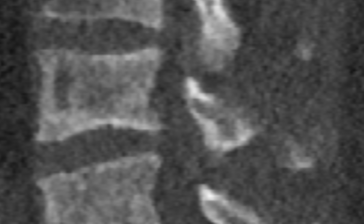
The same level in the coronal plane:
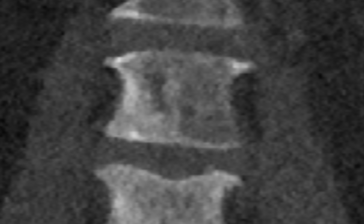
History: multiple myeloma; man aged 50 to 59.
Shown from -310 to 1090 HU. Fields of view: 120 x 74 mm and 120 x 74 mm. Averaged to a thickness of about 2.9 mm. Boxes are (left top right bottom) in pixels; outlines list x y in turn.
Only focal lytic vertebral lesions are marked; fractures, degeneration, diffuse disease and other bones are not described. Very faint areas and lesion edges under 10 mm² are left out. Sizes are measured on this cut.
Sagittal and coronal CT close-ups of one vertebra, conventional reconstruction; low-dose technique without contrast.
Lumbar spine.
Centered on L3. Neighbors in view: L2 and L4.
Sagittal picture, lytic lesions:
11 by 6 mm focal lytic lesion, at (54 68 71 99); about 70 HU inside.
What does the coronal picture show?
12 by 8 mm focal lytic lesion, at (142 68 166 101); about 90 HU inside.
9 by 5 mm focal lytic lesion, at (180 106 196 132).
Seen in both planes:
Sagittal (54 68 71 99) matches coronal (142 68 166 101); AP 6 mm, transverse 8 mm, craniocaudal 11 mm.